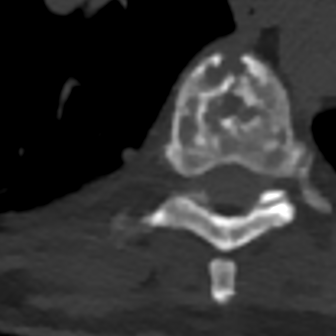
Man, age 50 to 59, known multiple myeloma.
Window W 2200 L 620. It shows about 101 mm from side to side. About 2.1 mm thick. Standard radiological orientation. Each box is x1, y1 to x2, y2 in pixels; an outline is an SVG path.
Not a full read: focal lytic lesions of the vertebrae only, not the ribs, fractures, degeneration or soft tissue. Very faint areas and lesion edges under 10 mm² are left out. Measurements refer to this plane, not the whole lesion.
Axial CT slice, enlarged on the vertebra, virtual monoenergetic reconstruction at 40 keV; low-dose technique without contrast.
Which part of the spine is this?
The slice lies in the thoracic spine.
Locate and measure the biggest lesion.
1.8 x 1.5 cm focal osteolytic lesion, in 2 parts (size of the first), outline M226 93L238 96L247 108L255 106L262 110V113L248 121H242L235 115H225L218 120L220 126L236 143L235 150L224 154L221 152V137L209 131L205 123V114L208 104L211 101L219 102Z and outline M228 51H236L239 54L240 62L245 69L239 75L228 73L216 85H209L205 81V71L209 67H218Z.
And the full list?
- 1.5 x 0.6 cm focal osteolytic lesion, at x1=179 y1=96 x2=197 y2=144.
- 1.8 x 1.5 cm focal osteolytic lesion, in 2 parts (size of the first), outline M226 93L238 96L247 108L255 106L262 110V113L248 121H242L235 115H225L218 120L220 126L236 143L235 150L224 154L221 152V137L209 131L205 123V114L208 104L211 101L219 102Z and outline M228 51H236L239 54L240 62L245 69L239 75L228 73L216 85H209L205 81V71L209 67H218Z.
- 0.6 x 0.4 cm focal osteolytic lesion, at x1=267 y1=151 x2=282 y2=167.